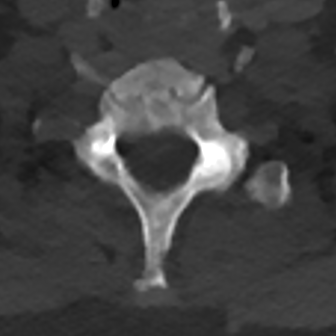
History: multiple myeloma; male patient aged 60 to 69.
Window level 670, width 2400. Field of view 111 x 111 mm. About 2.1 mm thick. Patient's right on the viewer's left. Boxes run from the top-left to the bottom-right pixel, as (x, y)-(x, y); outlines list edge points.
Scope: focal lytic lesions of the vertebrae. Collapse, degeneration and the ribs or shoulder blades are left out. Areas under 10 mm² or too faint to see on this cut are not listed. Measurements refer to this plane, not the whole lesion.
Axial CT of the spine, zoomed in, virtual monoenergetic reconstruction at 40 keV; low-dose, no contrast.
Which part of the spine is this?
Region: cervical and thoracic spine.
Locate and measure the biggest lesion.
No lytic lesion was outlined on this cut.